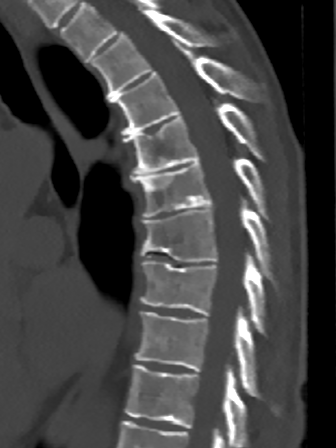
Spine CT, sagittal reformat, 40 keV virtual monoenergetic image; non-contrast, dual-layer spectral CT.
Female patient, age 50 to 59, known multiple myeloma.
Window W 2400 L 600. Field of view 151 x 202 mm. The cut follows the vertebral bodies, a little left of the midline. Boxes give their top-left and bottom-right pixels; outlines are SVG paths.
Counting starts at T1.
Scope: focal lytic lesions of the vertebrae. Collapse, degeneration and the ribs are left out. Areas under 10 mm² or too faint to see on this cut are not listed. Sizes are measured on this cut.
Vertebrae in view: T1 to T11.
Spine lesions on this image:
1.2 x 1.0 cm focal lytic lesion, outline M154 136L159 140H167L165 152L174 154L172 156L158 155L156 159L152 160L153 156L151 154V149Z. Focal lytic lesion, 0.7 x 0.4 cm, at x1=154 y1=191 x2=163 y2=206. 1.0 x 0.5 cm focal lytic lesion, at x1=162 y1=234 x2=183 y2=244. Focal lytic lesion, 1.0 x 0.8 cm, at x1=138 y1=389 x2=159 y2=407.
In all, four focal lytic lesions on this image. Largest: 1.2 x 1.0 cm.